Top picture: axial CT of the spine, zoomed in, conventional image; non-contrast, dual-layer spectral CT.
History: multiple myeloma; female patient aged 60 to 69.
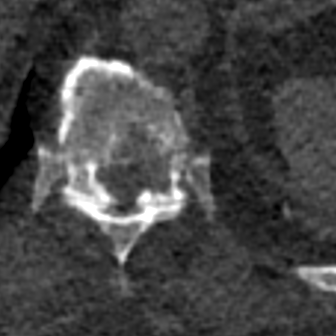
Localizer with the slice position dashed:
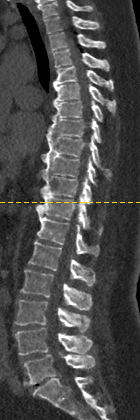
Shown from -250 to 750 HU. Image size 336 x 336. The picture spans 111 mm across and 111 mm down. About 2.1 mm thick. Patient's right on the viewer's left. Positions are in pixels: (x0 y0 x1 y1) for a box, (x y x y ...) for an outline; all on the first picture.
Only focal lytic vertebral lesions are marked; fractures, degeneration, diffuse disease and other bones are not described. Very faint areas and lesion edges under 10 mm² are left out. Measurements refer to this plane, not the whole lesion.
The slice cuts parts of T10 and T11.
Findings:
| Label | Size on this cut | Position |
|---|---|---|
| lytic lesion | 24 x 15 mm | outline (131 123 134 123 140 131 145 131 149 137 156 139 153 147 161 155 170 149 173 150 168 162 168 184 164 189 144 185 139 165 131 162 133 157 121 155) |